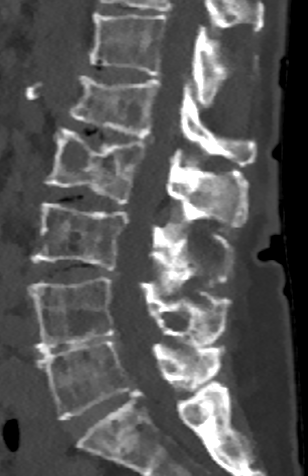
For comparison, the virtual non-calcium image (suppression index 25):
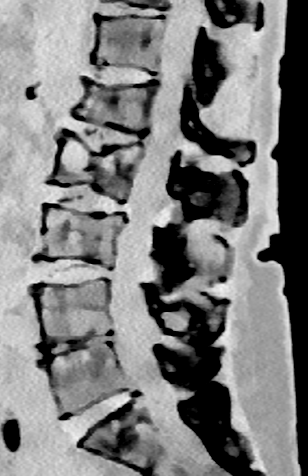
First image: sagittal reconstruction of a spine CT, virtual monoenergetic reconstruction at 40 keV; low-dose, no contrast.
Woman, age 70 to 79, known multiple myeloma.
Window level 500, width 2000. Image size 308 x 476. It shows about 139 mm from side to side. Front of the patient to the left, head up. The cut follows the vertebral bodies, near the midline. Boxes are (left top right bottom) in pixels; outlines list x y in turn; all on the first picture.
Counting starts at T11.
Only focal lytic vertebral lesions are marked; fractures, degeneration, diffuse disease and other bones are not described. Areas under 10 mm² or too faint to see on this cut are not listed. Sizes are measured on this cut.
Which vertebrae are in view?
Vertebrae in view: T11 to L5.
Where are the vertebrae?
T11: (101 0 263 29); T12: (90 14 225 104); L1: (70 76 256 165); L2: (46 129 247 225); L3: (32 203 230 291); L4: (28 279 228 352); L5: (38 341 219 419)
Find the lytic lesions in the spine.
- Lytic lesion, 13 by 9 mm, seen as 2 separate areas, of which the first was measured, (119 100 140 125) and (86 98 93 107).
- Lytic lesion, 21 by 12 mm, seen as 3 separate areas, of which the first was measured, (62 140 91 180), (103 155 113 170) and (124 151 133 161).
- Lytic lesion, 18 by 8 mm, seen as 3 separate areas, of which the first was measured, outline (53 211 66 211 69 212 69 214 52 232 48 241 45 242 43 240 44 236 49 229 46 223 47 217 49 213), (99 226 111 254) and (68 233 80 253).
- Lytic lesion, 20 by 12 mm, seen as 3 separate areas, of which the first was measured, (66 308 108 335), (42 308 52 335) and (66 291 82 302).
- Lytic lesion, 12 by 8 mm, at (162 311 188 329).
- Lytic lesion, 11 by 6 mm, seen as 2 separate areas, of which the first was measured, (57 388 75 408) and (53 356 68 373).
- Lytic lesion, 13 by 5 mm, at (105 356 117 383).